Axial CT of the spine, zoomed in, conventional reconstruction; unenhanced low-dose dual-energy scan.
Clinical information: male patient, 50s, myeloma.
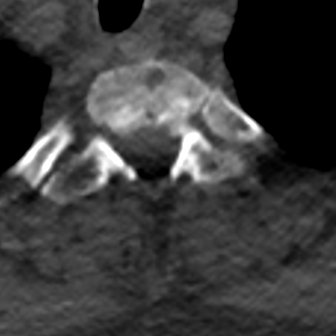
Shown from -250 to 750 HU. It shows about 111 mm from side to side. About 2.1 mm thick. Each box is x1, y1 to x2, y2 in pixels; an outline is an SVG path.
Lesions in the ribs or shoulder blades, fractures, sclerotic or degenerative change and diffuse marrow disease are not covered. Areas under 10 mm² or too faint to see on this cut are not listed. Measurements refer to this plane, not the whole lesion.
The slice lies in the thoracic spine.
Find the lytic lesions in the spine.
7 mm focal lytic lesion, at x1=144 y1=68 x2=163 y2=88.